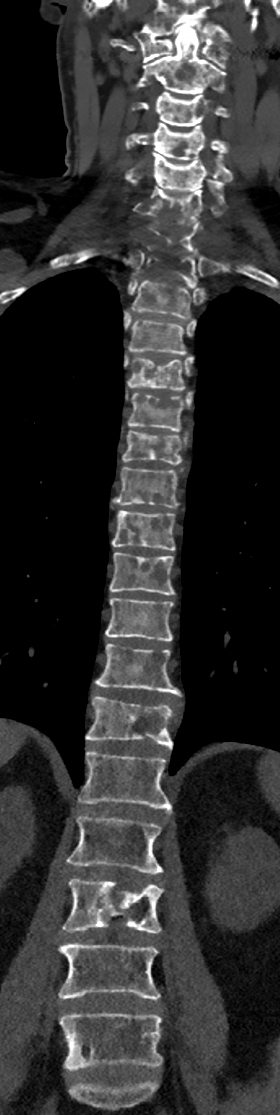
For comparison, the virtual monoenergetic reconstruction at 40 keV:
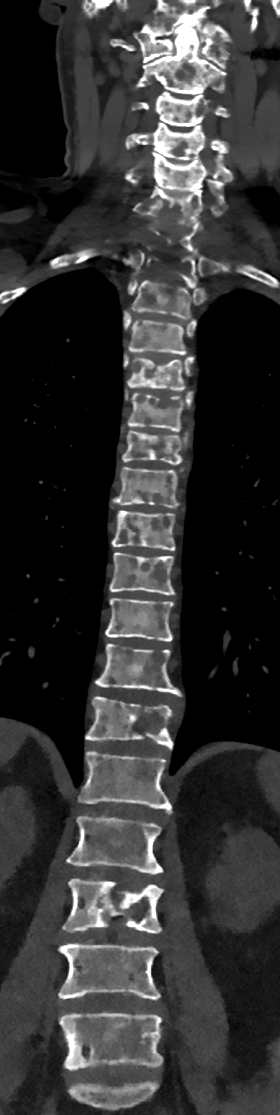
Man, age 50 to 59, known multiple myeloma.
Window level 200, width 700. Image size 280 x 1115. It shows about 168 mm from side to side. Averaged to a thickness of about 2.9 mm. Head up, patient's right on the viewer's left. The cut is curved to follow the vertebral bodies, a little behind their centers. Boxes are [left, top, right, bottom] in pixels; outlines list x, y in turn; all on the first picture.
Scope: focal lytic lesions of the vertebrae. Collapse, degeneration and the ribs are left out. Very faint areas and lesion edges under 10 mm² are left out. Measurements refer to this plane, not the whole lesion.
First image: coronal CT reformat of the spine, virtual monoenergetic reconstruction at 80 keV; unenhanced low-dose dual-energy scan.
Levels shown: C1 to L5.
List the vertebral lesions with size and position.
- Lytic lesion, 0.9 x 0.4 cm, at [165, 75, 174, 86].
- Lytic lesion, 1.3 x 1.1 cm, at [175, 63, 194, 83].
- Lytic lesion, 1.0 x 0.5 cm, at [195, 101, 205, 116].
- Lytic lesion, 1.0 x 0.7 cm, at [173, 142, 187, 155].
- Lytic lesion, 7.0 x 4.9 cm, seen as 4 separate areas, of which the first was measured, outline [163, 199, 169, 202, 169, 208, 180, 207, 183, 217, 176, 221, 179, 226, 186, 219, 192, 224, 191, 231, 179, 240, 191, 253, 181, 259, 182, 263, 190, 263, 191, 272, 190, 276, 177, 273, 186, 285, 175, 286, 176, 310, 170, 314, 164, 310, 169, 300, 164, 289, 171, 287, 168, 284, 148, 278, 138, 284, 144, 253, 136, 249, 135, 254, 120, 257, 106, 244, 140, 224, 149, 224, 152, 221, 146, 217, 154, 216, 162, 208], outline [126, 267, 133, 268, 133, 271, 130, 274, 129, 278, 118, 279, 119, 283, 124, 285, 121, 287, 115, 287, 108, 278, 108, 276, 101, 272, 101, 270, 110, 269, 121, 273, 129, 269], [187, 197, 197, 211] and [144, 294, 155, 303].
- Lytic lesion, 1.1 x 0.7 cm, seen as 3 separate areas, of which the first was measured, [166, 370, 178, 384], [144, 368, 156, 378] and [133, 361, 143, 372].
- Lytic lesion, 1.7 x 0.6 cm, seen as 2 separate areas, of which the first was measured, [149, 398, 177, 408] and [137, 394, 145, 401].
- Lytic lesion, 1.0 x 0.4 cm, at [131, 451, 146, 457].
- Lytic lesion, 2.0 x 0.9 cm, at [148, 442, 175, 460].
- Lytic lesion, 2.2 x 0.8 cm, seen as 2 separate areas, of which the first was measured, [137, 490, 170, 504] and [166, 475, 171, 483].
- Lytic lesion, 1.9 x 0.7 cm, seen as 2 separate areas, of which the first was measured, [126, 515, 140, 543] and [119, 529, 129, 543].
- Lytic lesion, 0.8 x 0.6 cm, seen as 2 separate areas, of which the first was measured, [151, 518, 160, 530] and [162, 517, 169, 527].
- Lytic lesion, 1.8 x 1.1 cm, seen as 3 separate areas, of which the first was measured, outline [149, 560, 152, 560, 148, 562, 151, 565, 159, 562, 163, 563, 166, 573, 168, 575, 164, 582, 158, 582, 155, 578, 150, 575, 153, 572, 153, 568, 151, 566, 147, 570, 143, 570, 141, 568, 141, 565], [128, 574, 135, 584] and [128, 558, 136, 567].
- Lytic lesion, 0.5 x 0.3 cm, at [116, 624, 122, 629].
- Lytic lesion, 1.5 x 0.5 cm, at [153, 605, 164, 628].
- Lytic lesion, 0.6 x 0.4 cm, at [109, 677, 115, 683].
- Lytic lesion, 1.1 x 0.6 cm, at [118, 651, 132, 661].
- Lytic lesion, 1.6 x 1.0 cm, at [144, 651, 165, 672].
- Lytic lesion, 0.7 x 0.5 cm, seen as 2 separate areas, of which the first was measured, [96, 726, 106, 735] and [101, 713, 107, 719].
- Lytic lesion, 0.4 x 0.3 cm, at [115, 703, 120, 708].
- Lytic lesion, 2.1 x 1.3 cm, at [130, 712, 163, 734].
- Lytic lesion, 1.9 x 1.2 cm, outline [85, 822, 93, 823, 87, 829, 88, 830, 91, 829, 92, 831, 96, 832, 112, 834, 107, 841, 86, 841, 86, 830, 83, 828, 83, 823].
- Lytic lesion, 0.7 x 0.4 cm, at [78, 897, 84, 908].
- Lytic lesion, 3.0 x 1.5 cm, seen as 2 separate areas, of which the first was measured, outline [143, 897, 146, 897, 146, 900, 150, 904, 148, 911, 149, 913, 145, 914, 148, 920, 143, 918, 137, 923, 135, 920, 128, 919, 124, 925, 109, 925, 109, 923, 101, 915, 104, 911, 108, 911, 110, 916, 123, 915, 124, 913, 122, 911, 117, 911, 116, 906, 124, 910, 133, 903, 138, 903] and [109, 890, 119, 903].
- Lytic lesion, 0.8 x 0.6 cm, at [81, 1045, 90, 1057].